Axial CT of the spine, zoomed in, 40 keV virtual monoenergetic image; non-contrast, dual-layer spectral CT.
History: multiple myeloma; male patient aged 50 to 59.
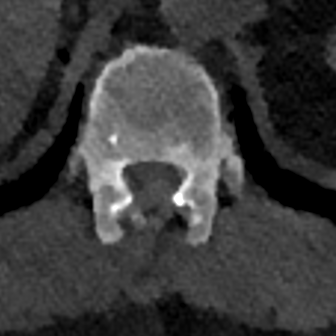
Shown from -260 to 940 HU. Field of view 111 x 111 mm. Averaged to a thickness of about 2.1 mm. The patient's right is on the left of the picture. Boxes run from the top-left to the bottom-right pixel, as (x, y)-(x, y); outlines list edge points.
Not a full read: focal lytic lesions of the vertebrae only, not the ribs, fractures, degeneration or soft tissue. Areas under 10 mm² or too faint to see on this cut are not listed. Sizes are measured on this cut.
Thoracic spine.
This is T12.
T12 lies at (81, 46)-(231, 243).
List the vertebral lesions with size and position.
No lytic lesion is recorded on this cut.